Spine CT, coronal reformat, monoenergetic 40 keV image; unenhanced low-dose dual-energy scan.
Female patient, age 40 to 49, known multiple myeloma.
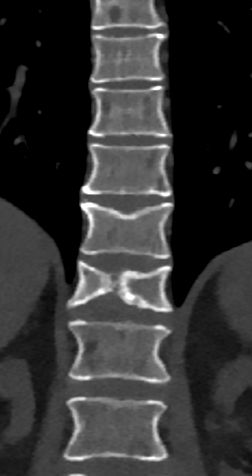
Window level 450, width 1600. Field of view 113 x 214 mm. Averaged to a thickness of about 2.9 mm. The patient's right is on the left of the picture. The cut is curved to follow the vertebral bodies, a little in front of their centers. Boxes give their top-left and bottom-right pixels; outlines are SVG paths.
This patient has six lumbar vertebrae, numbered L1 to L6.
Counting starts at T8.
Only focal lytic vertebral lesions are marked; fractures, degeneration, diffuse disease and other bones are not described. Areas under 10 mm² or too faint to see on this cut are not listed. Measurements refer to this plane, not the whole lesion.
Vertebrae in view: T8 to L3.
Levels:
T8: x1=92 y1=0 x2=160 y2=29
T9: x1=90 y1=34 x2=163 y2=82
T10: x1=89 y1=86 x2=169 y2=136
T11: x1=81 y1=144 x2=171 y2=196
T12: x1=79 y1=203 x2=171 y2=257
L1: x1=68 y1=262 x2=171 y2=311
L2: x1=68 y1=321 x2=169 y2=382
L3: x1=64 y1=397 x2=167 y2=459
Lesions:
0.8 x 0.6 cm osteolytic lesion, at x1=109 y1=6 x2=121 y2=22. 0.7 x 0.4 cm osteolytic lesion, at x1=101 y1=100 x2=110 y2=115. Osteolytic lesion, 1.0 x 0.6 cm, in 2 parts (size of the first), x1=83 y1=339 x2=98 y2=357 and x1=84 y1=358 x2=101 y2=368.
In all, three osteolytic lesions on this image. Largest: 1.0 x 0.6 cm.